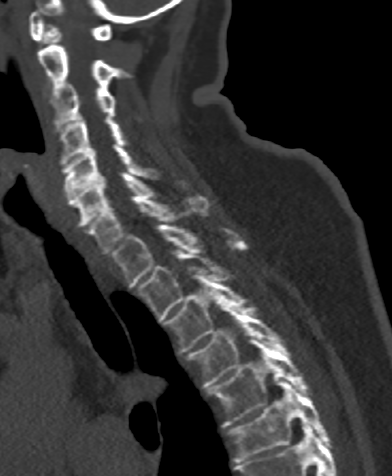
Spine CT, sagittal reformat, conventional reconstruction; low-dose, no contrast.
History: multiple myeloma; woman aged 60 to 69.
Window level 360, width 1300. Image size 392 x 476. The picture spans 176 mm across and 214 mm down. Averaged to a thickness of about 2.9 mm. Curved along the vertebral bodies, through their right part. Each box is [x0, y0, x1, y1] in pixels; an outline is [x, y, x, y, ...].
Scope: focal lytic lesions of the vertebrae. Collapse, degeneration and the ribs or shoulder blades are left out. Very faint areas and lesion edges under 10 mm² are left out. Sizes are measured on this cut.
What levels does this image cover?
Levels shown: C1 to T7.
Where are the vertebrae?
C1: [29, 11, 111, 43]; C2: [38, 46, 131, 90]; C3: [51, 84, 116, 130]; C4: [60, 116, 125, 163]; C5: [63, 146, 158, 197]; C6: [68, 174, 154, 226]; C7: [87, 195, 209, 253]; T1: [112, 225, 247, 287]; T2: [138, 253, 228, 320]; T3: [167, 274, 254, 351]; T4: [187, 310, 286, 387]; T5: [209, 343, 307, 425]; T6: [228, 381, 330, 461]; T7: [235, 426, 335, 475]
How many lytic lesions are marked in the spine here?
Six focal osteolytic lesions.
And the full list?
- 4 mm focal osteolytic lesion, at [46, 60, 54, 68].
- 5 mm focal osteolytic lesion, at [61, 91, 70, 102].
- 10 mm focal osteolytic lesion, at [149, 292, 168, 310].
- 6 mm focal osteolytic lesion, at [160, 272, 170, 285].
- 5 mm focal osteolytic lesion, at [230, 384, 241, 391].
- 10 mm focal osteolytic lesion, at [245, 434, 267, 448].